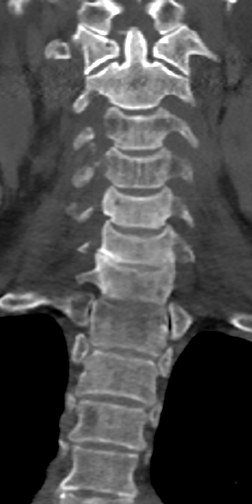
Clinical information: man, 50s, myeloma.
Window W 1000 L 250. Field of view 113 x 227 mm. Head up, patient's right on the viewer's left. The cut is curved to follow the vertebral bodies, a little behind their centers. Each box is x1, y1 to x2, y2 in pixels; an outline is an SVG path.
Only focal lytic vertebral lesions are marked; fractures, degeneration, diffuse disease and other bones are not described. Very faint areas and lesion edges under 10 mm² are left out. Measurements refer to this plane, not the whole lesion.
Spine CT, coronal reformat, conventional image; low-dose, no contrast.
Levels shown: C1 to T5.
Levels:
C1: x1=45 y1=24 x2=212 y2=74
C2: x1=73 y1=27 x2=192 y2=112
C3: x1=73 y1=107 x2=197 y2=149
C4: x1=73 y1=147 x2=192 y2=188
C5: x1=67 y1=186 x2=193 y2=228
C6: x1=78 y1=221 x2=194 y2=265
C7: x1=76 y1=254 x2=174 y2=304
T1: x1=91 y1=299 x2=168 y2=356
T2: x1=76 y1=350 x2=157 y2=404
T3: x1=68 y1=400 x2=146 y2=449
T4: x1=59 y1=446 x2=137 y2=496
T5: x1=60 y1=495 x2=133 y2=503
Spine lesions on this image:
12 x 6 mm osteolytic lesion, at x1=95 y1=119 x2=118 y2=134. Osteolytic lesion, 6 x 4 mm, at x1=154 y1=119 x2=166 y2=128. Osteolytic lesion, 10 x 7 mm, at x1=136 y1=315 x2=153 y2=330. 10 x 6 mm osteolytic lesion, at x1=84 y1=406 x2=96 y2=427.
Total: four osteolytic lesions.